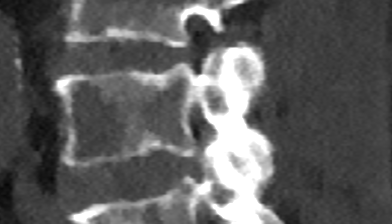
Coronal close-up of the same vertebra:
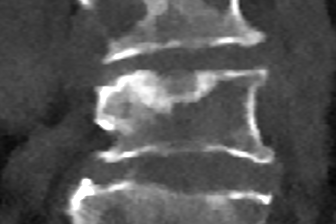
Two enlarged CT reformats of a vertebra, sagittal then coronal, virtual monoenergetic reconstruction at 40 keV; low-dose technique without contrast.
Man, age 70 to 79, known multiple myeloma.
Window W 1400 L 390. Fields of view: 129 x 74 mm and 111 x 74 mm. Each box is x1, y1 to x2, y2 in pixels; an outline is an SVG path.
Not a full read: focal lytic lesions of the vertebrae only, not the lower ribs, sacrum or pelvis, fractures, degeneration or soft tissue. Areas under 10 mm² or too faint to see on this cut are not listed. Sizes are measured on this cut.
Region: lumbar spine.
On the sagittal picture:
- 26 mm lytic lesion, in 2 parts (size of the first), outline M81 82L96 86L102 102H114L118 120L124 125L118 149L109 155L100 153L82 158L75 155L77 130L72 115V95Z and x1=143 y1=79 x2=183 y2=142.
- Partly shown lytic lesion, at x1=143 y1=204 x2=162 y2=223.
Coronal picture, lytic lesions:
- Partly shown lytic lesion, at x1=97 y1=0 x2=146 y2=37.
- Partly shown lytic lesion, at x1=203 y1=0 x2=229 y2=10.
- 34 mm lytic lesion, outline M237 79L246 86L247 93L241 98L244 122L229 131V136L235 140L232 145H225L213 136L194 134L180 146L172 147L156 135L157 117L168 116L175 103L197 102L219 81Z.
- Partly shown lytic lesion, at x1=101 y1=206 x2=127 y2=223.
- Partly shown lytic lesion, at x1=236 y1=201 x2=264 y2=223.